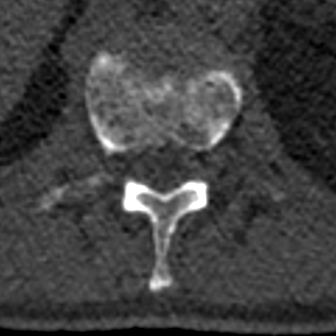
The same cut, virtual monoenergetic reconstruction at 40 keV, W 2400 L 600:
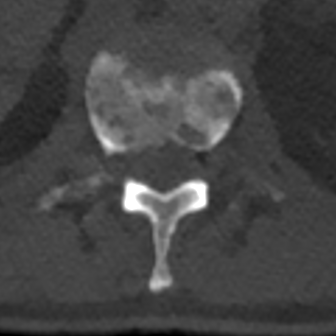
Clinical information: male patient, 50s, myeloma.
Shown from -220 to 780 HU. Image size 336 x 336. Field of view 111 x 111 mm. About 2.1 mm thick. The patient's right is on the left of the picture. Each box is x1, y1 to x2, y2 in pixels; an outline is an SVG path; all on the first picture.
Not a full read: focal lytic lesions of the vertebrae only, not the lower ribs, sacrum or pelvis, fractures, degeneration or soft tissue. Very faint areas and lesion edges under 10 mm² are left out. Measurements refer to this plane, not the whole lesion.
First image: transverse CT image centered on the spine, conventional reconstruction; non-contrast, dual-layer spectral CT.
The slice lies in the lumbar spine.
The slice passes through L1.
The vertebra's cross-section is at x1=41 y1=54 x2=241 y2=288.
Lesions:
Lytic lesion, 6 x 4 mm, at x1=143 y1=102 x2=157 y2=114. Lytic lesion, 11 x 6 mm, outline M179 124H187L202 133L205 137V144H189L181 139L175 133Z.
In all, two lytic lesions on this image. Largest: 11 x 6 mm.